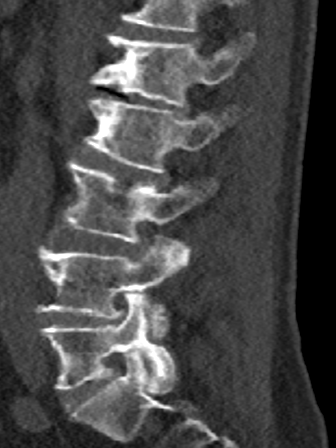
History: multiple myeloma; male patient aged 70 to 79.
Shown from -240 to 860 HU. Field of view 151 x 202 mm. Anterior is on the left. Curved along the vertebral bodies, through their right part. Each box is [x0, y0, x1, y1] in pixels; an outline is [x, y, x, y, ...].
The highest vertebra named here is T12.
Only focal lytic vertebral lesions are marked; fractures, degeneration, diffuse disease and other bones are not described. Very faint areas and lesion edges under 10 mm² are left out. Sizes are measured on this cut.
Spine CT, sagittal reformat, standard (polyenergetic) image; non-contrast, dual-layer spectral CT.
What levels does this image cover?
The image shows T12 to L5.
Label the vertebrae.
T12: [121, 0, 245, 31]
L1: [90, 32, 256, 106]
L2: [85, 98, 236, 170]
L3: [66, 162, 215, 242]
L4: [36, 237, 189, 337]
L5: [40, 295, 176, 393]
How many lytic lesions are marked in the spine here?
Two focal osteolytic lesions.
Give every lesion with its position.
16 by 7 mm focal osteolytic lesion, at [99, 190, 126, 215].
12 by 5 mm focal osteolytic lesion, at [161, 199, 184, 212].